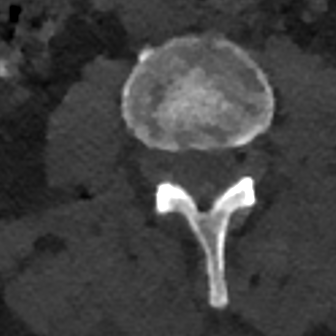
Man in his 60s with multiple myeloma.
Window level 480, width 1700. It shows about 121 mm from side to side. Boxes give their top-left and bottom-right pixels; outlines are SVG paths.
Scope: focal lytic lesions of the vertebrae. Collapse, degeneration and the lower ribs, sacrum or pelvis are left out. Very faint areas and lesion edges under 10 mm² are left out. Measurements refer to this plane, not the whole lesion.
Axial CT slice, enlarged on the vertebra, 40 keV virtual monoenergetic image; low-dose, no contrast.
Region: lumbar spine.
Level: L3.
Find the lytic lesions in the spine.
Osteolytic lesion, 20 mm, outline M157 83L164 86L162 93L164 98L150 114L163 131L159 138L150 135L148 126L141 119L135 118L137 114L151 111V91Z. 9 mm osteolytic lesion, at x1=204 y1=125 x2=226 y2=141.
Summary: two osteolytic lesions. Largest: 20 mm.